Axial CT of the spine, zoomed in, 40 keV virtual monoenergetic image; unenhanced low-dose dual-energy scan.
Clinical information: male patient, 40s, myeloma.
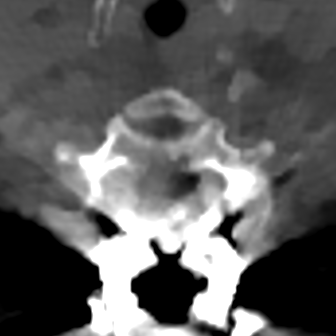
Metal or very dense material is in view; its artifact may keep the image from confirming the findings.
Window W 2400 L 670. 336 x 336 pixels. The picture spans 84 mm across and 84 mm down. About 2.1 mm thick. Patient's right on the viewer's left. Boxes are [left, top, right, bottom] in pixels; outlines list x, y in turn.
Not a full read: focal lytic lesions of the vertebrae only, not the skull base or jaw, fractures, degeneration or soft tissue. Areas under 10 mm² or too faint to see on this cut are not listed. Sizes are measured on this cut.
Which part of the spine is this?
The slice lies in the cervical spine.
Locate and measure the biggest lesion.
No lytic lesion is recorded on this cut.